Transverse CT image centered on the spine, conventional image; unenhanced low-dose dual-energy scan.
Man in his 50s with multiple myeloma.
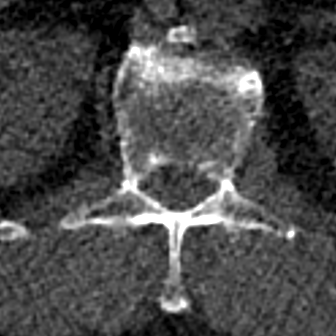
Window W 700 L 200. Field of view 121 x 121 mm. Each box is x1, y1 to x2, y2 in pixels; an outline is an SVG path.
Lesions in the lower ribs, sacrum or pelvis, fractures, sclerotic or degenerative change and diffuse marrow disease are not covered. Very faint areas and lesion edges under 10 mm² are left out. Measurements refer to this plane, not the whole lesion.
The slice lies in the lumbar spine.
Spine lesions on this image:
No lytic lesion was outlined on this cut.